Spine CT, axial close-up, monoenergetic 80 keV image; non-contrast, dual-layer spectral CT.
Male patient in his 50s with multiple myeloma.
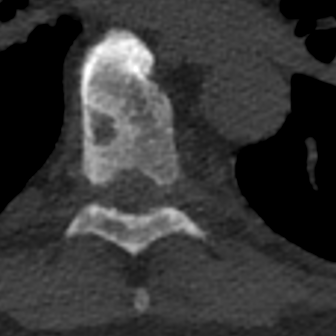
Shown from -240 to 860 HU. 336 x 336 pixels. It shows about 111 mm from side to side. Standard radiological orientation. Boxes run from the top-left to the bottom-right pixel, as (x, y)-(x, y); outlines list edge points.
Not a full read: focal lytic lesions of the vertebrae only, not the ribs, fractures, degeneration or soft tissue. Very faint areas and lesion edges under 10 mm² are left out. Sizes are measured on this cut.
Thoracic spine.
Recorded lesions:
[{"label": "lytic lesion", "size": "0.9 x 0.8 cm", "location": "(93, 116)-(116, 142)"},
{"label": "lytic lesion", "size": "0.8 x 0.4 cm", "location": "(102, 220)-(124, 231)"}]